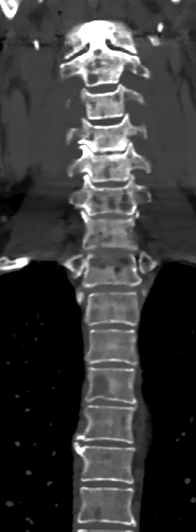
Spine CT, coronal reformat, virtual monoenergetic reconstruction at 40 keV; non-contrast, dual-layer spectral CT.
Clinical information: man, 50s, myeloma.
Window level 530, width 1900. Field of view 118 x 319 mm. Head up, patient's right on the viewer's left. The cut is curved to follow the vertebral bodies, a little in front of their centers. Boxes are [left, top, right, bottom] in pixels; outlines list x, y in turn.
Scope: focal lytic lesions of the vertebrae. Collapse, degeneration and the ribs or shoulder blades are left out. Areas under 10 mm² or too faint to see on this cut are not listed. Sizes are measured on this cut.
Vertebrae in view: C1 to T8.
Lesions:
7 by 5 mm lytic lesion, seen as 3 separate areas, of which the first was measured, [88, 74, 96, 83], [95, 59, 100, 67] and [86, 64, 91, 70]. 7 by 3 mm lytic lesion, at [86, 99, 95, 106]. 5 by 3 mm lytic lesion, at [88, 133, 93, 139]. 6 by 3 mm lytic lesion, at [104, 168, 109, 177]. 12 by 7 mm lytic lesion, seen as 3 separate areas, of which the first was measured, [120, 190, 131, 210], [109, 198, 115, 208] and [93, 196, 101, 204]. 8 by 3 mm lytic lesion, at [99, 236, 111, 240]. Lytic lesion, 7 by 3 mm, at [129, 233, 135, 243]. 6 by 4 mm lytic lesion, seen as 2 separate areas, of which the first was measured, [119, 257, 128, 264] and [114, 267, 121, 273]. 9 by 5 mm lytic lesion, at [90, 310, 98, 321]. Lytic lesion, 8 by 5 mm, at [90, 350, 102, 358]. 15 by 12 mm lytic lesion, at [91, 376, 112, 396]. 7 by 3 mm lytic lesion, at [121, 415, 126, 426]. 5 by 3 mm lytic lesion, at [101, 453, 109, 458]. Lytic lesion, 13 by 6 mm, at [81, 508, 100, 519].
In all, 14 lytic lesions on this image. Largest: 15 by 12 mm.